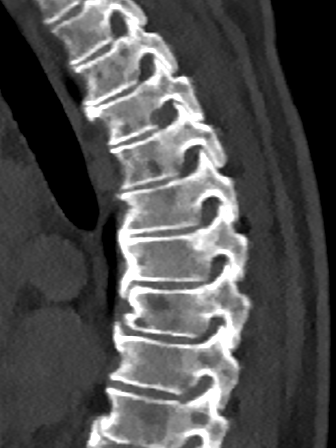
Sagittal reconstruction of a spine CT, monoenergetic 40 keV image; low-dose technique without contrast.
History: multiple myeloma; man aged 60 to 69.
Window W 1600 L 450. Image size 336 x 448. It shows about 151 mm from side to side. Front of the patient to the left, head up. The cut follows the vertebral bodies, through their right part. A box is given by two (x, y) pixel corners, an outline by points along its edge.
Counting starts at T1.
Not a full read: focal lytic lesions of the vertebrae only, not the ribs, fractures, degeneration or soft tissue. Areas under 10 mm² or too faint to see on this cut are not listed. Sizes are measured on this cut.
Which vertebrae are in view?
The image shows T1 to T10.
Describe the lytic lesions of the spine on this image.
Partly shown osteolytic lesion, at (44, 0)-(55, 16).
10 x 4 mm osteolytic lesion, at (59, 29)-(74, 43).
4 x 3 mm osteolytic lesion, at (123, 125)-(131, 133).
8 x 6 mm osteolytic lesion, at (150, 109)-(166, 124).
9 x 4 mm osteolytic lesion, at (147, 157)-(159, 173).
10 x 6 mm osteolytic lesion, at (165, 186)-(180, 203).
11 x 7 mm osteolytic lesion, at (147, 295)-(168, 311).
20 x 11 mm osteolytic lesion, at (128, 401)-(166, 426).
6 x 4 mm osteolytic lesion, at (192, 414)-(205, 423).